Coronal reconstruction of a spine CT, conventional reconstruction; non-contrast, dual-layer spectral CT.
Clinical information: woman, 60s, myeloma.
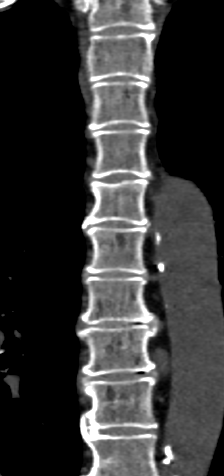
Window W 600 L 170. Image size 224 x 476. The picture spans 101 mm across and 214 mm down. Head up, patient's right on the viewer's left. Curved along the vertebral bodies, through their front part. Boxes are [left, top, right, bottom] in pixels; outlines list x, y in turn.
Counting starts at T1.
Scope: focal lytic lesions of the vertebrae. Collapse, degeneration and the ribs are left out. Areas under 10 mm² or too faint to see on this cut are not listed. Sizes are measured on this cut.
Vertebrae in view: T1 to T10.
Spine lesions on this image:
| Finding | Size | Location |
|---|---|---|
| lytic lesion | partly visible | [121, 0, 134, 13] |
| lytic lesion | 6 by 5 mm | [116, 234, 126, 246] |
| lytic lesion | 8 by 3 mm | [128, 289, 135, 305] |
| lytic lesion | 9 by 5 mm | [106, 337, 121, 353] |
| lytic lesion | 7 by 4 mm | [105, 386, 115, 400] |